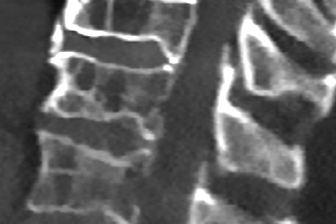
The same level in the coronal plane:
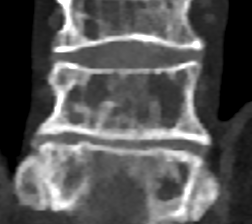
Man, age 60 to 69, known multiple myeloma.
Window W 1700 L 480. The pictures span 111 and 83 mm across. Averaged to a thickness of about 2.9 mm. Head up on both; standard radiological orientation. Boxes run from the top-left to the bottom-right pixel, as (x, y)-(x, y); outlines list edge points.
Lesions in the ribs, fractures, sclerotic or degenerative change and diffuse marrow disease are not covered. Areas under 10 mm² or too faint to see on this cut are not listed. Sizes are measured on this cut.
Spine CT, one level in sagittal and coronal reformats, 40 keV virtual monoenergetic image; unenhanced low-dose dual-energy scan.
The pictures show the thoracic spine.
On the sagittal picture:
| Label | Size on this cut | Position |
|---|---|---|
| lytic lesion | partly shown | in 2 parts, outline (115, 0) (149, 0) (151, 5) (148, 9) (148, 16) (137, 33) (117, 31) (113, 28) and outline (92, 0) (106, 0) (106, 18) (100, 29) (89, 21) (87, 11) |
| lytic lesion | 14 by 6 mm | outline (182, 5) (189, 6) (189, 17) (183, 21) (180, 41) (174, 44) (171, 39) (172, 31) (181, 23) (173, 18) (172, 11) (180, 9) |
| lytic lesion | 14 by 9 mm | in 2 parts (size of the first), outline (119, 71) (124, 74) (124, 90) (121, 93) (121, 106) (114, 111) (104, 106) (107, 99) (98, 87) and outline (73, 60) (77, 64) (74, 69) (76, 72) (85, 63) (94, 66) (94, 80) (90, 88) (81, 89) (75, 81) (74, 74) (69, 70) (69, 64) |
| lytic lesion | 15 by 7 mm | outline (153, 74) (165, 75) (164, 86) (161, 91) (153, 93) (155, 98) (149, 100) (150, 111) (141, 113) (137, 110) (137, 106) (141, 100) (150, 98) (146, 89) (148, 82) (145, 78) |
| lytic lesion | 10 by 6 mm | in 2 parts (size of the first), outline (62, 173) (70, 176) (71, 191) (65, 202) (59, 204) (54, 190) (54, 177) and outline (61, 145) (75, 150) (73, 167) (63, 168) (55, 165) (54, 150) |
| lytic lesion | 7 by 4 mm | (125, 163)-(142, 180) |
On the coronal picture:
| Finding | Size | Location |
|---|---|---|
| lytic lesion | partly shown | in 2 parts, outline (84, 0) (95, 0) (97, 3) (102, 0) (114, 1) (118, 4) (118, 9) (107, 15) (108, 19) (95, 21) (98, 25) (98, 35) (95, 38) (84, 34) (84, 21) (87, 17) (84, 12) and (125, 0)-(145, 24) |
| lytic lesion | 19 by 14 mm | in 2 parts (size of the first), outline (179, 71) (183, 71) (187, 77) (186, 84) (181, 91) (184, 98) (181, 104) (181, 115) (172, 127) (166, 127) (161, 124) (161, 106) (158, 99) (149, 93) (146, 83) (151, 74) (163, 72) (168, 78) (174, 79) and outline (94, 74) (107, 76) (109, 95) (95, 109) (91, 109) (83, 101) (74, 102) (71, 106) (83, 115) (83, 121) (70, 122) (66, 96) (72, 89) (84, 87) |
| lytic lesion | 10 by 5 mm | outline (126, 100) (142, 107) (146, 113) (145, 118) (131, 117) (123, 111) (116, 112) (117, 109) (123, 108) |
| lytic lesion | 9 by 5 mm | (65, 159)-(80, 186) |
| lytic lesion | 14 by 8 mm | outline (181, 163) (187, 168) (187, 178) (181, 184) (180, 193) (166, 200) (156, 197) (155, 192) (161, 186) (159, 178) (169, 178) (176, 182) (181, 178) (182, 174) (179, 170) |
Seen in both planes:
The lesion at (137, 74)-(165, 113) (sagittal) is the one at (115, 100)-(146, 119) (coronal): 9 mm front to back, 10 mm side to side, 13 mm tall.